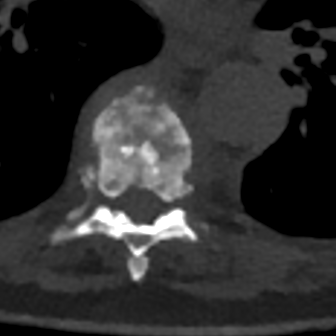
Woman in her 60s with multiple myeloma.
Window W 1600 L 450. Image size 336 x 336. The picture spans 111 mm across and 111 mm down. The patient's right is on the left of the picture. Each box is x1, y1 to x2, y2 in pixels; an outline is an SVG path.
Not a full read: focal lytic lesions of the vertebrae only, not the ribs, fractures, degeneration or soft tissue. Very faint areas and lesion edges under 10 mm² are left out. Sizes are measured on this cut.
Axial CT of the spine, zoomed in, 40 keV virtual monoenergetic image; low-dose technique without contrast.
Thoracic spine.
The slice cuts parts of T7, T8 and T9.
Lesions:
Focal osteolytic lesion, 5 mm, at x1=105 y1=179 x2=118 y2=189.
Total: one focal osteolytic lesion.